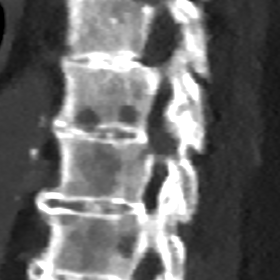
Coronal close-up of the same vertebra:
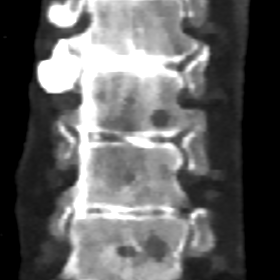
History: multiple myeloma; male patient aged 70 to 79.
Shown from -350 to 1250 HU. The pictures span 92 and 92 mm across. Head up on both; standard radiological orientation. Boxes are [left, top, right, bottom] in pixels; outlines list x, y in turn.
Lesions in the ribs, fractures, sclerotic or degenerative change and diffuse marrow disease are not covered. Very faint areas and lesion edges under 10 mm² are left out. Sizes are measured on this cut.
Two enlarged CT reformats of a vertebra, sagittal then coronal, virtual monoenergetic reconstruction at 40 keV; low-dose, no contrast.
Region: thoracic spine.
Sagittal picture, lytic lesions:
8 x 6 mm focal osteolytic lesion, at [77, 109, 99, 127]. Focal osteolytic lesion, 7 x 6 mm, at [118, 105, 135, 123]. 9 x 5 mm focal osteolytic lesion, at [94, 150, 120, 170]. 8 x 5 mm focal osteolytic lesion, at [118, 235, 135, 257].
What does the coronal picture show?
Focal osteolytic lesion, 7 x 6 mm, at [150, 110, 170, 127]. 9 x 7 mm focal osteolytic lesion, at [145, 235, 167, 261].
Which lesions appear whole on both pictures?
Sagittal [118, 105, 135, 123] matches coronal [150, 110, 170, 127]; AP 6 mm, transverse 7 mm, craniocaudal 6 mm.
The lesion at [118, 235, 135, 257] (sagittal) is the one at [145, 235, 167, 261] (coronal): 6 mm front to back, 7 mm side to side, 9 mm tall.